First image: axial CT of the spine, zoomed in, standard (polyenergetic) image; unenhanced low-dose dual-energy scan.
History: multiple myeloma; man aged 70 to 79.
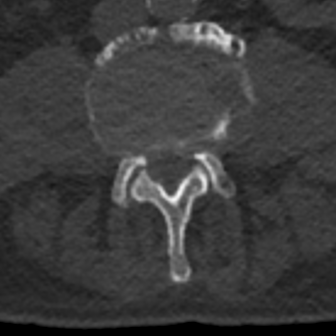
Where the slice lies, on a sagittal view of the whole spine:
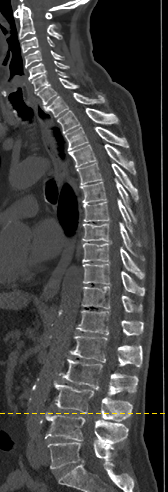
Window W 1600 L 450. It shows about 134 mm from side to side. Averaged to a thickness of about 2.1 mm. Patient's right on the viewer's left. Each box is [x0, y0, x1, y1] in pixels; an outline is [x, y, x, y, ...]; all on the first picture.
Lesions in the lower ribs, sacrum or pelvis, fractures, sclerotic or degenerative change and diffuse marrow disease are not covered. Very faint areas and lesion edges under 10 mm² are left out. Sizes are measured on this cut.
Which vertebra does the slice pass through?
The slice cuts parts of L3 and L4.
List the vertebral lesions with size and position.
No focal lytic lesion is marked on this image.